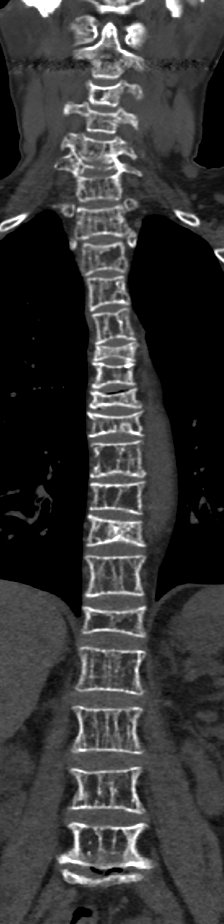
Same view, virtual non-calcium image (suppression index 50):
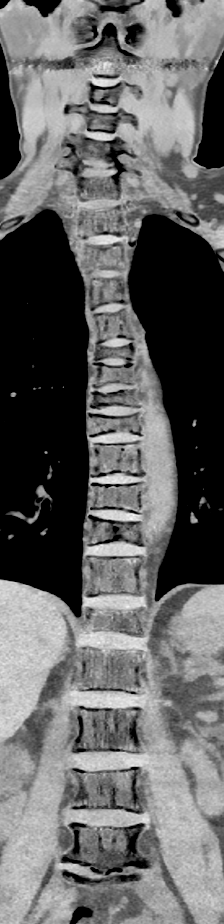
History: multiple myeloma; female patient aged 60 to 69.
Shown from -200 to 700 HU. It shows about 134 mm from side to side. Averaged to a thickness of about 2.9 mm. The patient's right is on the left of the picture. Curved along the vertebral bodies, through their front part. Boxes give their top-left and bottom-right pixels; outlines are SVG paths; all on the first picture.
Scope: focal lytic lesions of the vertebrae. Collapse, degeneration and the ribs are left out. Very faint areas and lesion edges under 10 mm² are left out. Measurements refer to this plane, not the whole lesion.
First image: coronal CT reformat of the spine, conventional image; unenhanced low-dose dual-energy scan.
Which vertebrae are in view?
The image shows C1 to L5.
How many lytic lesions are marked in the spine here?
21 focal lytic lesions.
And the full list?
- Focal lytic lesion, 14 by 8 mm, at x1=99 y1=50 x2=120 y2=63.
- Focal lytic lesion, 7 by 5 mm, at x1=94 y1=91 x2=103 y2=99.
- Focal lytic lesion, 18 by 9 mm, at x1=85 y1=179 x2=114 y2=194.
- Focal lytic lesion, 12 by 4 mm, at x1=97 y1=224 x2=115 y2=230.
- Focal lytic lesion, 7 by 3 mm, at x1=99 y1=213 x2=109 y2=218.
- Focal lytic lesion, 10 by 6 mm, at x1=85 y1=254 x2=94 y2=269.
- Focal lytic lesion, 14 by 8 mm, at x1=99 y1=247 x2=120 y2=264.
- Focal lytic lesion, 11 by 6 mm, seen as 3 separate areas, of which the first was measured, x1=102 y1=282 x2=115 y2=298, x1=92 y1=282 x2=98 y2=304 and x1=116 y1=293 x2=125 y2=299.
- Focal lytic lesion, 11 by 6 mm, seen as 2 separate areas, of which the first was measured, x1=108 y1=316 x2=119 y2=334 and x1=99 y1=318 x2=104 y2=330.
- Focal lytic lesion, 17 by 9 mm, at x1=101 y1=367 x2=126 y2=381.
- Focal lytic lesion, 11 by 5 mm, at x1=102 y1=420 x2=118 y2=430.
- Focal lytic lesion, 6 by 3 mm, at x1=131 y1=422 x2=137 y2=429.
- Focal lytic lesion, 20 by 15 mm, seen as 3 separate areas, of which the first was measured, x1=97 y1=446 x2=127 y2=471, x1=127 y1=445 x2=135 y2=454 and x1=130 y1=463 x2=135 y2=472.
- Focal lytic lesion, 16 by 12 mm, seen as 2 separate areas, of which the first was measured, x1=118 y1=486 x2=137 y2=509 and x1=96 y1=488 x2=117 y2=505.
- Focal lytic lesion, 11 by 7 mm, at x1=92 y1=524 x2=107 y2=538.
- Focal lytic lesion, 22 by 10 mm, seen as 2 separate areas, of which the first was measured, outline M115 559L118 560L117 562L119 564H128L133 570L132 574L135 580V586L132 591L125 589L123 584L124 573H116L115 565L113 563Z and x1=100 y1=562 x2=112 y2=590.
- Focal lytic lesion, 14 by 9 mm, seen as 2 separate areas, of which the first was measured, x1=88 y1=613 x2=109 y2=628 and x1=117 y1=615 x2=135 y2=627.
- Focal lytic lesion, 21 by 10 mm, seen as 2 separate areas, of which the first was measured, x1=120 y1=654 x2=136 y2=688 and x1=94 y1=654 x2=105 y2=684.
- Focal lytic lesion, 22 by 6 mm, seen as 5 separate areas, of which the first was measured, x1=118 y1=712 x2=128 y2=747, x1=84 y1=714 x2=94 y2=745, x1=108 y1=716 x2=114 y2=732, x1=97 y1=712 x2=104 y2=721 and x1=99 y1=725 x2=103 y2=738.
- Focal lytic lesion, 22 by 12 mm, seen as 3 separate areas, of which the first was measured, x1=115 y1=772 x2=135 y2=808, outline M90 774L95 775L97 779L98 782L96 786V793L99 797L103 796V789L105 787L108 788L109 802L107 805L101 803L97 799L92 804L89 803L90 794L85 789L84 785L87 781V777Z and x1=103 y1=775 x2=107 y2=781.
- Focal lytic lesion, 18 by 13 mm, seen as 2 separate areas, of which the first was measured, x1=102 y1=829 x2=126 y2=850 and x1=81 y1=828 x2=98 y2=854.